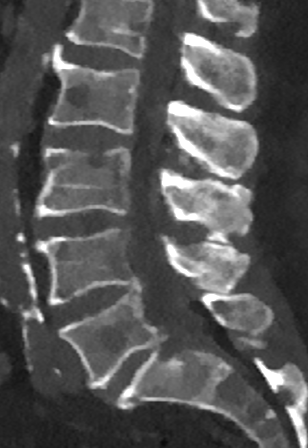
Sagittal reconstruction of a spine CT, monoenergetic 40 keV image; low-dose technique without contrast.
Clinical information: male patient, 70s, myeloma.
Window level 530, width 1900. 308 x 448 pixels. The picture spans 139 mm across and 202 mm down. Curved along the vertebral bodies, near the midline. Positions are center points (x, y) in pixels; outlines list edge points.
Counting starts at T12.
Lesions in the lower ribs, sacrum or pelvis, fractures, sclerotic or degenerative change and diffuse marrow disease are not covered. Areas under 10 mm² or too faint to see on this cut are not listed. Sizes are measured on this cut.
The image shows T12 to L5.
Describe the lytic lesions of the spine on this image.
Focal osteolytic lesion, 4 by 3 mm, at center (235, 25).
Focal osteolytic lesion, 12 by 10 mm, outline (81, 84) (87, 85) (89, 89) (86, 94) (86, 105) (77, 108) (66, 100) (66, 90).
Focal osteolytic lesion, 7 by 2 mm, at center (90, 115).
Focal osteolytic lesion, 15 by 12 mm, outline (121, 322) (123, 322) (124, 326) (128, 325) (132, 327) (129, 330) (122, 331) (127, 339) (125, 345) (117, 352) (112, 352) (103, 344) (101, 332) (105, 328) (121, 326).